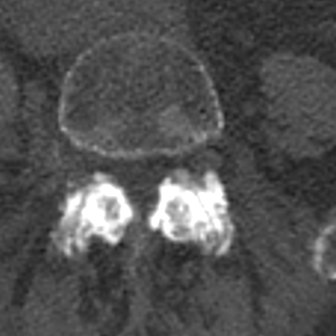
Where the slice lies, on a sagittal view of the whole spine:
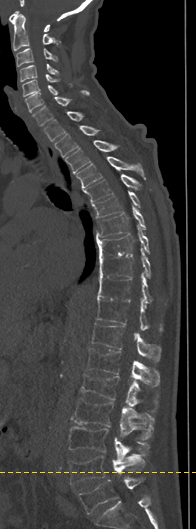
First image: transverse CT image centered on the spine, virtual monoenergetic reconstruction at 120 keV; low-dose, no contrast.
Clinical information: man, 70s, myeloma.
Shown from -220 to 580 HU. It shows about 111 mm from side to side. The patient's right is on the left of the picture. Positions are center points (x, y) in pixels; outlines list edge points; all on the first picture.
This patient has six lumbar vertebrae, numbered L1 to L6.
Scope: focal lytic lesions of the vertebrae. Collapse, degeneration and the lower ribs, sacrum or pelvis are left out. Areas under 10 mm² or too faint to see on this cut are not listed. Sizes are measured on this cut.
Levels in the slice: L5 and L6.
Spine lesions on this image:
Focal lytic lesion, 3.0 x 1.4 cm, outline (116, 45) (122, 48) (127, 65) (120, 70) (118, 82) (111, 81) (114, 73) (109, 72) (107, 68) (100, 71) (99, 78) (87, 97) (92, 102) (90, 111) (96, 122) (91, 127) (84, 127) (67, 116) (73, 108) (67, 98) (79, 90) (76, 83) (79, 78) (79, 67) (89, 65) (89, 58) (98, 56) (104, 48). Focal lytic lesion, 2.0 x 0.9 cm, at center (148, 133).
Summary: two focal lytic lesions. The largest measures 3.0 x 1.4 cm.